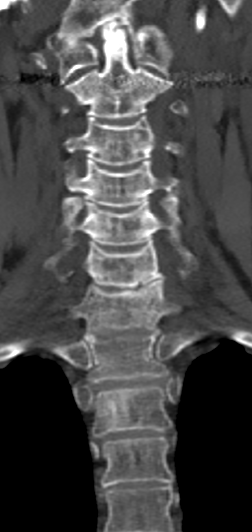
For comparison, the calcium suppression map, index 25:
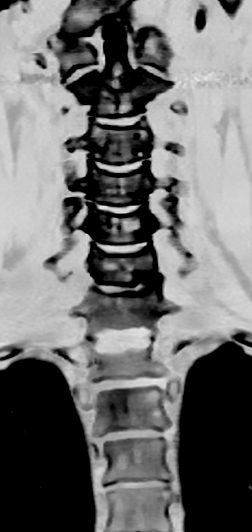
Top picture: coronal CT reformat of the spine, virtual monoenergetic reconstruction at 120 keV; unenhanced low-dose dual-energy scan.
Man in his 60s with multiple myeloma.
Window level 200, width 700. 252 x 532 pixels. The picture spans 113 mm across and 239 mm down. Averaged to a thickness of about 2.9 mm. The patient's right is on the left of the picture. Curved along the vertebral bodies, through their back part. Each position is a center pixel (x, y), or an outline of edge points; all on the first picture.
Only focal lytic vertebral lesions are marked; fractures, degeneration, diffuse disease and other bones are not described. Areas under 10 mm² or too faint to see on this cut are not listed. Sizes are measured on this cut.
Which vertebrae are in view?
Levels shown: C1 to T4.
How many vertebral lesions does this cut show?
Six osteolytic lesions.
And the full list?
- Osteolytic lesion, 12 mm, at center (117, 75).
- Osteolytic lesion, 8 mm, at center (124, 104).
- Osteolytic lesion, 7 mm, at center (110, 265).
- Osteolytic lesion, 15 mm, outline (109, 339) (115, 339) (117, 342) (125, 342) (128, 346) (116, 352) (97, 351) (95, 345) (105, 344).
- Osteolytic lesion, 7 mm, at center (123, 461).
- Osteolytic lesion, 7 mm, at center (137, 457).